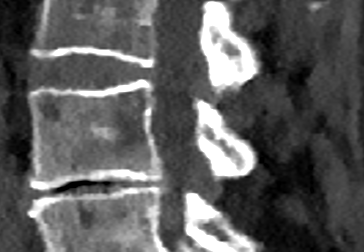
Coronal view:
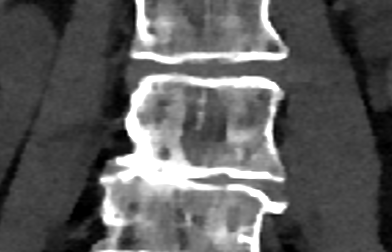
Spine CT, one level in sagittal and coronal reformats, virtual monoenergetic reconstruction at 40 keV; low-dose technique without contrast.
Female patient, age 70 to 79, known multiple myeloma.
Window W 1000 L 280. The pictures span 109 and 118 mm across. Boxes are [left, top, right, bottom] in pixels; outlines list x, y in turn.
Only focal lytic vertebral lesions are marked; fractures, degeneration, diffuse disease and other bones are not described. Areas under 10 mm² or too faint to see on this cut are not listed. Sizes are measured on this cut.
Region: lumbar spine.
The pictures are centered on L3. Also in view: L2 and L4.
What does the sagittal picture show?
- Focal osteolytic lesion, 6 mm, at [42, 104, 59, 120].
- Focal osteolytic lesion, 21 mm, outline [137, 90, 141, 90, 145, 98, 142, 110, 145, 142, 131, 152, 118, 156, 115, 152, 118, 128, 113, 120, 113, 110, 119, 94].
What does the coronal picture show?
- Focal osteolytic lesion, 8 mm, at [152, 100, 170, 123].
- Focal osteolytic lesion, 24 mm, outline [187, 88, 201, 90, 196, 100, 200, 106, 207, 102, 207, 90, 211, 88, 217, 93, 220, 104, 225, 109, 225, 141, 209, 147, 201, 155, 197, 165, 186, 157, 180, 144, 185, 106, 189, 100, 185, 93].
- Focal osteolytic lesion, 7 mm, at [119, 226, 136, 249].
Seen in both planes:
Sagittal [113, 90, 145, 156] matches coronal [180, 88, 225, 165]; AP 10 mm, transverse 14 mm, craniocaudal 23 mm.